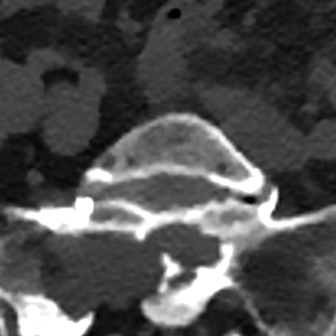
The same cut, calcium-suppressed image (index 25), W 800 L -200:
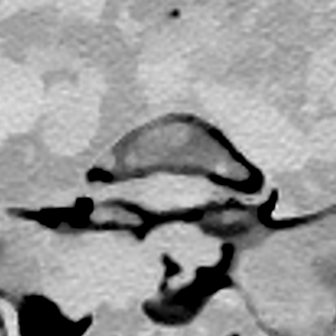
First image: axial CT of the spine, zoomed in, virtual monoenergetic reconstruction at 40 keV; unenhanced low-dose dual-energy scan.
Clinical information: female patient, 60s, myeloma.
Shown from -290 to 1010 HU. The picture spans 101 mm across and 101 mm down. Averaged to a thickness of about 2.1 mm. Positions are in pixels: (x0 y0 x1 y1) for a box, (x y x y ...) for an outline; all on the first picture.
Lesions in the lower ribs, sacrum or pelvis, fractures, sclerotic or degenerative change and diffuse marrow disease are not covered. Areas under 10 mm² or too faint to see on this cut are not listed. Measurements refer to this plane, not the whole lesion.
Lumbar spine.
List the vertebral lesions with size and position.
Focal osteolytic lesion, 7 x 3 mm, at (168 133 189 145).